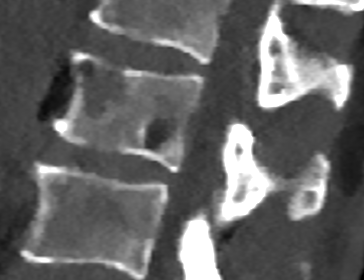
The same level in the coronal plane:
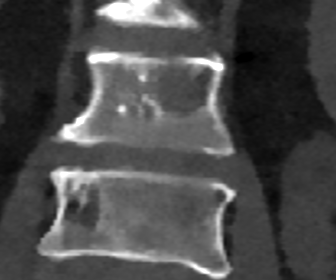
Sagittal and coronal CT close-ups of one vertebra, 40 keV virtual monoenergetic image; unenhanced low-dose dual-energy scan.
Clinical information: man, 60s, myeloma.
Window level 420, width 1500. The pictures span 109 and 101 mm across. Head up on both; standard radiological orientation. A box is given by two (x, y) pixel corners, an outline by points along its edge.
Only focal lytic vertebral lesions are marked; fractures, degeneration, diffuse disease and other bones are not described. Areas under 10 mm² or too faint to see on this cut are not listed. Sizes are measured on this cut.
Region: thoracic and lumbar spine.
Centered on L1. Also in view: T11, T12 and L2.
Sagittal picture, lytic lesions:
Osteolytic lesion, 0.6 x 0.4 cm, at (86, 101)-(104, 116).
Osteolytic lesion, 1.1 x 0.7 cm, at (145, 119)-(176, 150).
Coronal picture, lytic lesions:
Osteolytic lesion, 1.2 x 1.0 cm, at (64, 190)-(98, 227).